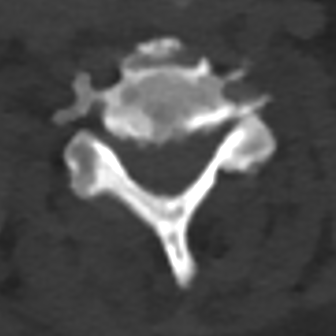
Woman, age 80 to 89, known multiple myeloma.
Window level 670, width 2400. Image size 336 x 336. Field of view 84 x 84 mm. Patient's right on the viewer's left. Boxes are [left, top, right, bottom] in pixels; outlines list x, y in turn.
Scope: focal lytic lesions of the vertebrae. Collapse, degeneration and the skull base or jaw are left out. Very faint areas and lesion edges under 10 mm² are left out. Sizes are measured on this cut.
Transverse CT image centered on the spine, monoenergetic 40 keV image; unenhanced low-dose dual-energy scan.
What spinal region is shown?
Cervical spine.
Levels in the slice: C5 and C6.
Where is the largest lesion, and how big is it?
No focal lytic lesion is marked on this image.